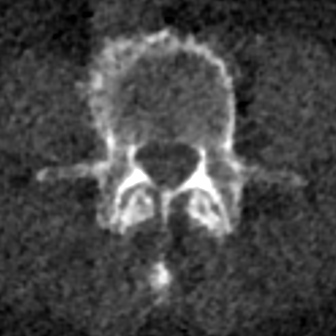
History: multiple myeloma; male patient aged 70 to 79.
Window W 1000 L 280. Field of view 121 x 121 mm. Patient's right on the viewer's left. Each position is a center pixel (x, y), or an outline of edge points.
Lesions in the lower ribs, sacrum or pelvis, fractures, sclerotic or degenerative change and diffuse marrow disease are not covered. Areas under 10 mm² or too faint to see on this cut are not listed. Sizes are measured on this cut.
Axial CT of the spine, zoomed in, conventional reconstruction; unenhanced low-dose dual-energy scan.
Lumbar spine.
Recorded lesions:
[{"label": "osteolytic lesion", "size": "0.9 x 0.8 cm", "location": "center (187, 64)", "density": "attenuation near 20 HU"}]